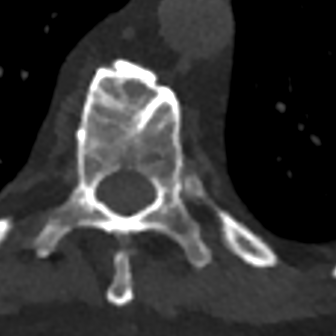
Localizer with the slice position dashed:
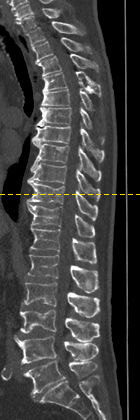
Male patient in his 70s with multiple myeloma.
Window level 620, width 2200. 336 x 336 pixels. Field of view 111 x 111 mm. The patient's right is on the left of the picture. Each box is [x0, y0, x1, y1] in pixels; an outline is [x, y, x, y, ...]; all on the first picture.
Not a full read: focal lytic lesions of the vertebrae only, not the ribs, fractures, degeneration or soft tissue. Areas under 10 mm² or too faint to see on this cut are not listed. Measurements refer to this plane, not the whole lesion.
Top picture: axial CT of the spine, zoomed in, 40 keV virtual monoenergetic image; unenhanced low-dose dual-energy scan.
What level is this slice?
The slice cuts parts of T9 and T10.
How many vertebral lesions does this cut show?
Two focal lytic lesions.
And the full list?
8 x 6 mm focal lytic lesion, at [123, 80, 145, 97].
6 x 3 mm focal lytic lesion, at [142, 154, 160, 162].